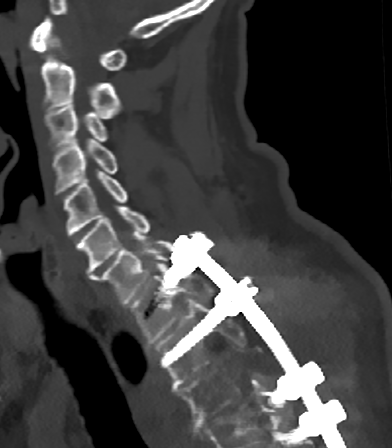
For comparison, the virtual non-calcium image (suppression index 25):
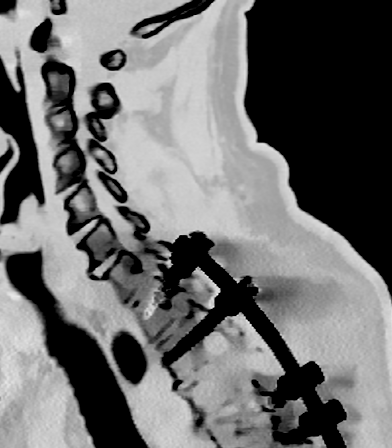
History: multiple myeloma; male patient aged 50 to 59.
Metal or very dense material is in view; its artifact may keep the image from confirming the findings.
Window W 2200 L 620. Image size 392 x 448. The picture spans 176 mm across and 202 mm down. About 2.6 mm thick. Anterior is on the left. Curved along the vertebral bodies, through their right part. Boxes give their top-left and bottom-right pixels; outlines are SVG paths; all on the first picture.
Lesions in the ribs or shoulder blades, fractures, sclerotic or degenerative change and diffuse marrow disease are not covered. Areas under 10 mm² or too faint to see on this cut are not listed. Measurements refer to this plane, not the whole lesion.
First image: sagittal CT reformat of the spine, virtual monoenergetic reconstruction at 40 keV; low-dose, no contrast.
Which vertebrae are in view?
The image shows C1 to T4.
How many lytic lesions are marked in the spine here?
One focal osteolytic lesion.
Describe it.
- Focal osteolytic lesion, 8 mm, at x1=74 y1=196 x2=85 y2=210.